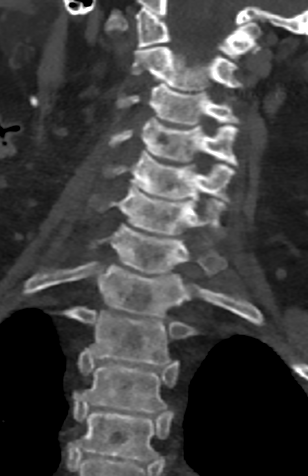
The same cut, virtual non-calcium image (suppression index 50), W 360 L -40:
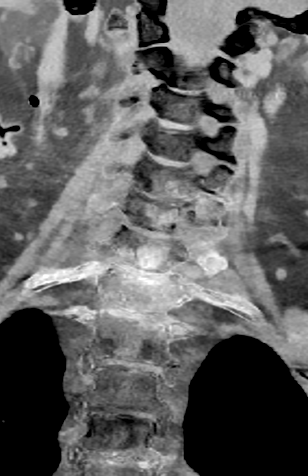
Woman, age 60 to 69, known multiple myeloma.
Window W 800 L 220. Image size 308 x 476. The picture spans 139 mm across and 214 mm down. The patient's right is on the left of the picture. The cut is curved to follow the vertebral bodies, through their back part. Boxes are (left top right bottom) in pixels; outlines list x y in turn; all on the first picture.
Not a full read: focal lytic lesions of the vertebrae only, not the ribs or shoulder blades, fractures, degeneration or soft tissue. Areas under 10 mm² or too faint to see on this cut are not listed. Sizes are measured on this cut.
Top picture: spine CT, coronal reformat, monoenergetic 120 keV image; low-dose technique without contrast.
Levels shown: C1 to T5.
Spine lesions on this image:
- 0.6 x 0.4 cm focal lytic lesion, at (157 133 168 144).
- 1.2 x 1.0 cm focal lytic lesion, at (137 244 161 267).